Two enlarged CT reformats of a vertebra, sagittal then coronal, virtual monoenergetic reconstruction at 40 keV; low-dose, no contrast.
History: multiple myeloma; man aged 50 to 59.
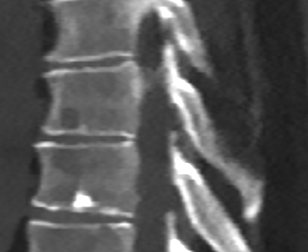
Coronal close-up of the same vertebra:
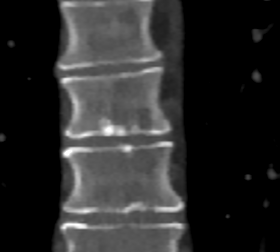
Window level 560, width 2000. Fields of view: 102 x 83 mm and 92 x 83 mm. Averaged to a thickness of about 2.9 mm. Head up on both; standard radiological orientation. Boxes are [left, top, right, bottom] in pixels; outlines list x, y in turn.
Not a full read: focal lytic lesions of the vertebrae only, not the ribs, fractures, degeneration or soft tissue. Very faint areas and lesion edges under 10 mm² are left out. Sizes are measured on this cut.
Thoracic spine.
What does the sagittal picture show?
[{"label": "focal lytic lesion", "size": "8 x 6 mm", "location": "[61, 109, 78, 128]"}]
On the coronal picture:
[{"label": "focal lytic lesion", "size": "7 x 4 mm", "location": "[113, 105, 127, 122]"},
{"label": "focal lytic lesion", "size": "7 x 4 mm", "location": "[137, 108, 151, 128]"}]
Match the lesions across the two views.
Sagittal [61, 109, 78, 128] matches coronal [137, 108, 151, 128]; AP 6 mm, transverse 5 mm, craniocaudal 7 mm.